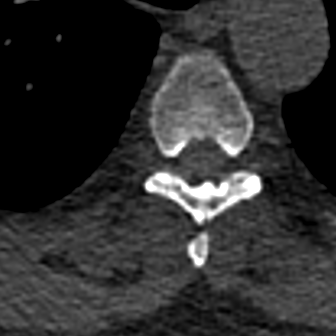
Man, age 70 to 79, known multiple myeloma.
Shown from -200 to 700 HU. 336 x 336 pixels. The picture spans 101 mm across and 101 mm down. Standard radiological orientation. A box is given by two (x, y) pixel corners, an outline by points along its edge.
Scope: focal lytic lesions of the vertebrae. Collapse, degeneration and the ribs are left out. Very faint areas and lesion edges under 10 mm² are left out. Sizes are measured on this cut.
Transverse CT image centered on the spine, conventional image; low-dose, no contrast.
Thoracic spine.
The slice cuts parts of T4 and T5.
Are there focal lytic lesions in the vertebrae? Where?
No lytic lesion was outlined on this cut.